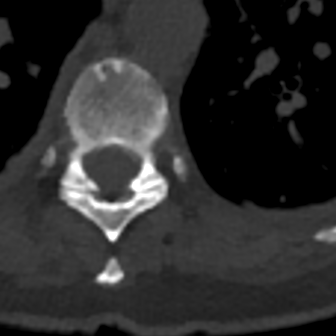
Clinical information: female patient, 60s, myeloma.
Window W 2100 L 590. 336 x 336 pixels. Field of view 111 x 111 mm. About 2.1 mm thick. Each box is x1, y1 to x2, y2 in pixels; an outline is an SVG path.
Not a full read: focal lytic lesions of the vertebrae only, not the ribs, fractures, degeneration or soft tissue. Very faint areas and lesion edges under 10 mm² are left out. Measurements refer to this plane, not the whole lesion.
Transverse CT image centered on the spine, virtual monoenergetic reconstruction at 40 keV; low-dose technique without contrast.
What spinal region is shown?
Thoracic spine.
Vertebra: x1=61 y1=58 x2=167 y2=192.
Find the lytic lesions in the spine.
No lytic lesion was outlined on this cut.